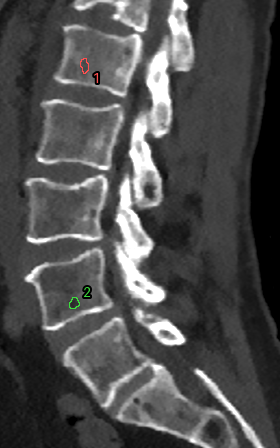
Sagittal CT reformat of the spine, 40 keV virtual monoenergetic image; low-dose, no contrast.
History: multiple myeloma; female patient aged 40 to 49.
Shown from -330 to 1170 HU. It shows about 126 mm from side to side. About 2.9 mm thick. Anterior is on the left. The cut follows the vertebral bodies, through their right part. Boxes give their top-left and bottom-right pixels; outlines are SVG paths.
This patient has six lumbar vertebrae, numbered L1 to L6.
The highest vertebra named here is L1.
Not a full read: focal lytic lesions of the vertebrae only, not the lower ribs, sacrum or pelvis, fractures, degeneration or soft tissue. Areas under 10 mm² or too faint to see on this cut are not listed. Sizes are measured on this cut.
The image shows L1 to L6.
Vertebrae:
L1: x1=73 y1=0 x2=193 y2=70
L2: x1=55 y1=24 x2=171 y2=136
L3: x1=37 y1=99 x2=161 y2=206
L4: x1=27 y1=177 x2=152 y2=261
L5: x1=25 y1=248 x2=165 y2=329
L6: x1=64 y1=313 x2=183 y2=407
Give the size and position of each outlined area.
1. Focal lytic lesion, 0.6 x 0.3 cm, at x1=81 y1=59 x2=87 y2=72.
2. Focal lytic lesion, 0.5 x 0.4 cm, at x1=70 y1=298 x2=78 y2=307.